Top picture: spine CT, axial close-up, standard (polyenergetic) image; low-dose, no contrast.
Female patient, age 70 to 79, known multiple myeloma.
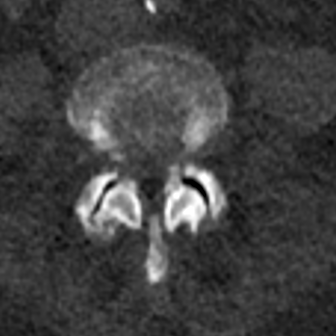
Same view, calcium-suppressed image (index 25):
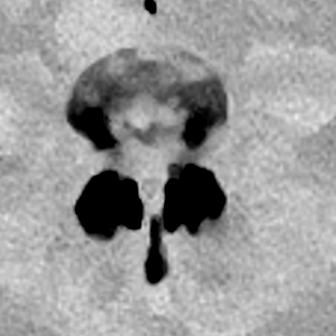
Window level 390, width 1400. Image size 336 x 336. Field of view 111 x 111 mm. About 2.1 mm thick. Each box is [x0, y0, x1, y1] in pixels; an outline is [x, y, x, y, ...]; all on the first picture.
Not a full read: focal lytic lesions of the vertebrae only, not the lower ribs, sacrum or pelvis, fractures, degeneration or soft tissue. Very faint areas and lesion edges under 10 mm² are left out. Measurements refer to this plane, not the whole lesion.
Lumbar spine.
The vertebra's cross-section is at [67, 42, 226, 283].
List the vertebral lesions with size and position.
No focal lytic lesion is marked on this image.